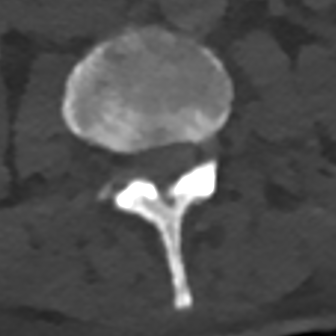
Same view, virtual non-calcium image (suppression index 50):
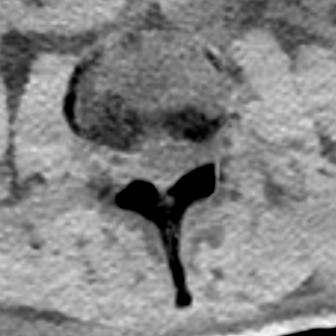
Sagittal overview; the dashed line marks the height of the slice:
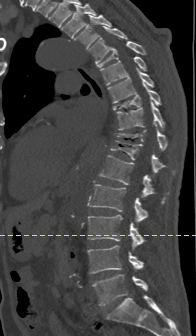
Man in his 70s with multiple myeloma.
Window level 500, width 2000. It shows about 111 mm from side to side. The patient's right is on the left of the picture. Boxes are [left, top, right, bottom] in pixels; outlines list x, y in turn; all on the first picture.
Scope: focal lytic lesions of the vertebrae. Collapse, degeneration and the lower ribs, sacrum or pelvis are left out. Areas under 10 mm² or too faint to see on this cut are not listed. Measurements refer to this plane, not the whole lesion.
First image: transverse CT image centered on the spine, virtual monoenergetic reconstruction at 40 keV; low-dose technique without contrast.
This is L3.
Vertebra: [63, 30, 233, 307].
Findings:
No focal lytic lesion is marked on this image.